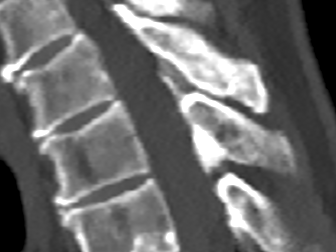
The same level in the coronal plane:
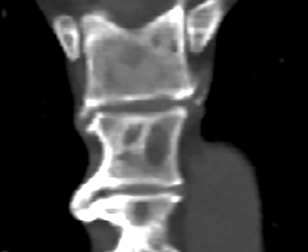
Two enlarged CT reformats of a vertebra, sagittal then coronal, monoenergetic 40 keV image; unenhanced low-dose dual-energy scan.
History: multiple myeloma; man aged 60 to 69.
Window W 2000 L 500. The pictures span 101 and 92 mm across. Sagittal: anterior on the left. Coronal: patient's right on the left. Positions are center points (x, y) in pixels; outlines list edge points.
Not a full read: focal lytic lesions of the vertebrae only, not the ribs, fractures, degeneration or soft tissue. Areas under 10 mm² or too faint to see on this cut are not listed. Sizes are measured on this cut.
Thoracic spine.
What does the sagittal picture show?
0.8 x 0.4 cm focal osteolytic lesion, at center (83, 166).
0.7 x 0.4 cm focal osteolytic lesion, at center (120, 219).
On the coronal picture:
0.5 x 0.3 cm focal osteolytic lesion, at center (131, 136).
0.7 x 0.5 cm focal osteolytic lesion, at center (155, 152).
0.6 x 0.5 cm focal osteolytic lesion, at center (142, 211).
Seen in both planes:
Sagittal center (83, 166) matches coronal center (155, 152); AP 4 mm, transverse 5 mm, craniocaudal 8 mm.